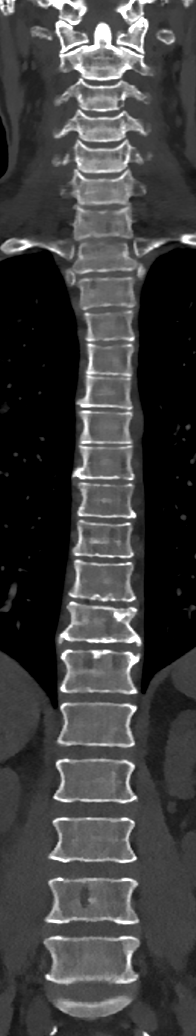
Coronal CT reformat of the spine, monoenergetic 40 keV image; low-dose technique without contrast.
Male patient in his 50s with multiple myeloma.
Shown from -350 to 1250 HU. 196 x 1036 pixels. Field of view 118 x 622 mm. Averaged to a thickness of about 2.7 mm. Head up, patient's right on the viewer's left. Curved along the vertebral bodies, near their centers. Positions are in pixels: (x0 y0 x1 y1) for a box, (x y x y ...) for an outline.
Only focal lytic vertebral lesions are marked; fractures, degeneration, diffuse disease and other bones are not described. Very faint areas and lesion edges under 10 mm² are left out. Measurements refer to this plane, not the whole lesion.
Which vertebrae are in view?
The image shows C1 to L5.
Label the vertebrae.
C1: (32 18 173 52); C2: (59 24 150 80); C3: (54 78 150 111); C4: (54 110 148 141); C5: (53 140 149 172); C6: (59 169 145 204); C7: (73 206 132 239); T1: (73 243 137 274); T2: (78 277 135 309); T3: (85 311 134 341); T4: (86 344 132 375); T5: (80 376 132 408); T6: (80 411 132 443); T7: (74 446 134 479); T8: (77 482 135 518); T9: (73 520 132 557); T10: (69 560 135 600); T11: (60 602 140 645); T12: (60 650 138 693); L1: (57 702 135 747); L2: (54 759 135 802); L3: (50 818 135 861); L4: (45 878 138 923); L5: (44 936 138 982)
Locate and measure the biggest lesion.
Osteolytic lesion, 12 mm, at (79 887 89 906).
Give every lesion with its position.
Osteolytic lesion, 6 mm, at (65 60 71 67).
Osteolytic lesion, 9 mm, at (79 88 93 96).
Osteolytic lesion, 8 mm, at (121 353 126 365).
Osteolytic lesion, 6 mm, at (120 459 125 468).
Osteolytic lesion, 7 mm, at (120 490 126 501).
Osteolytic lesion, 6 mm, at (82 530 91 535).
Osteolytic lesion, 9 mm, seen as 2 separate areas, of which the first was measured, (121 527 127 541) and (108 529 117 537).
Osteolytic lesion, 8 mm, at (83 656 93 668).
Osteolytic lesion, 8 mm, at (112 655 121 667).
Osteolytic lesion, 12 mm, at (79 887 89 906).